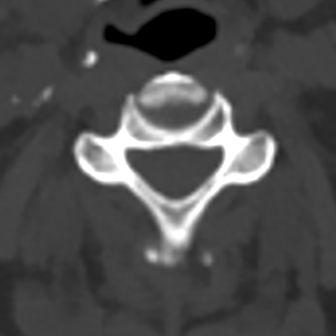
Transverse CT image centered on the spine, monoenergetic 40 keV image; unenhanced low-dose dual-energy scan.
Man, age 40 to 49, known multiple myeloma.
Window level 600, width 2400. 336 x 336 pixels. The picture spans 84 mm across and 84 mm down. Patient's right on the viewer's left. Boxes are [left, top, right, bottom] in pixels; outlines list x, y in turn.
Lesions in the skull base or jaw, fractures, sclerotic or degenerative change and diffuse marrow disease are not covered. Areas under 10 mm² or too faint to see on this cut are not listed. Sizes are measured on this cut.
The slice lies in the cervical spine.
The vertebra's cross-section is at [75, 95, 273, 249].
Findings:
No focal lytic lesion is marked on this image.